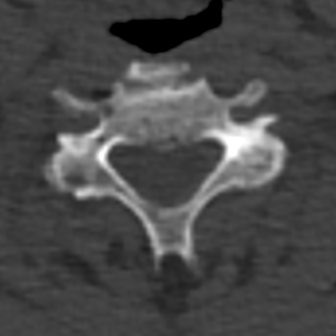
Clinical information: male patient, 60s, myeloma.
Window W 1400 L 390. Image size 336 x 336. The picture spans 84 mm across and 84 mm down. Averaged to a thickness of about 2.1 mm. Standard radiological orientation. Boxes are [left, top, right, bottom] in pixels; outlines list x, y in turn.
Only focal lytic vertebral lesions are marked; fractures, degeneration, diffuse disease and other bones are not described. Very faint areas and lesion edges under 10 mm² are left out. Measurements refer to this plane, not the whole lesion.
Spine CT, axial close-up, conventional image; non-contrast, dual-layer spectral CT.
Region: cervical spine.
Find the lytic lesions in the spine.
No lytic lesion is recorded on this cut.